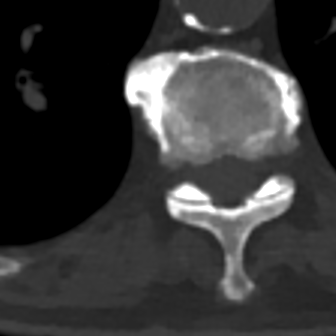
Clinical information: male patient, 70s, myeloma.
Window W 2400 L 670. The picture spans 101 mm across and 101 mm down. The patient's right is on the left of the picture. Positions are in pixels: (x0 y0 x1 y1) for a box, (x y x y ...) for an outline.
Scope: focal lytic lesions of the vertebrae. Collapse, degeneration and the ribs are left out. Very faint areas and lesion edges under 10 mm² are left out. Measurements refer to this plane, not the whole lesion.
Axial CT of the spine, zoomed in, 40 keV virtual monoenergetic image; unenhanced low-dose dual-energy scan.
Region: thoracic spine.
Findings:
No focal lytic lesion is marked on this image.